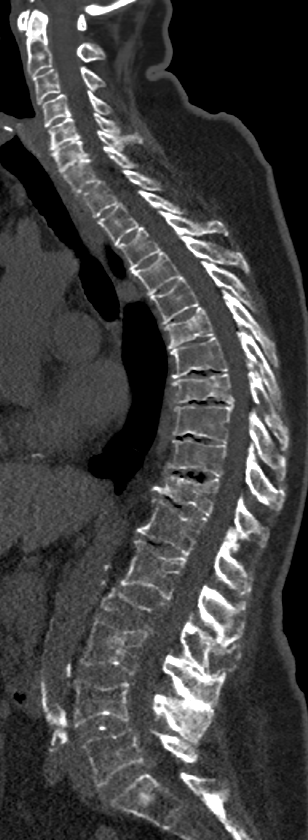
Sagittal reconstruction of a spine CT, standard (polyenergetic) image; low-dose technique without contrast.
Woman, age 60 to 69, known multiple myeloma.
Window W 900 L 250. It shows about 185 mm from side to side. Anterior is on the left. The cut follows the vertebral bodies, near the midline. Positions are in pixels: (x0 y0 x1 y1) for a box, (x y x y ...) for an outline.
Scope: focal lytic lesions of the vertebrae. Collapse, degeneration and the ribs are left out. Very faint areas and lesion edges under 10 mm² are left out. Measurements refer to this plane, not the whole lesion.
Levels shown: C1 to L5.
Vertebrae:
C1: (17 10 85 30)
C2: (26 10 104 76)
C3: (33 67 104 103)
C4: (42 90 110 126)
C5: (48 112 119 149)
C6: (52 131 142 171)
C7: (63 147 134 192)
T1: (83 170 158 216)
T2: (99 191 180 245)
T3: (119 212 227 270)
T4: (132 237 248 294)
T5: (152 261 254 322)
T6: (166 291 275 363)
T7: (171 332 278 403)
T8: (174 371 288 449)
T9: (174 406 285 480)
T10: (167 439 285 510)
T11: (153 476 269 546)
T12: (137 499 253 595)
L1: (121 541 245 646)
L2: (102 588 240 675)
L3: (81 621 224 705)
L4: (74 680 213 740)
L5: (83 730 198 785)
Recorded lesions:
0.8 x 0.6 cm focal osteolytic lesion, at (32 42 42 53).
0.5 x 0.3 cm focal osteolytic lesion, at (38 78 43 85).
0.6 x 0.4 cm focal osteolytic lesion, at (61 155 67 163).
0.5 x 0.3 cm focal osteolytic lesion, at (113 231 118 237).
1.0 x 0.6 cm focal osteolytic lesion, at (128 249 139 262).
1.1 x 0.5 cm focal osteolytic lesion, at (141 272 155 286); about 100 HU inside.
1.2 x 0.7 cm focal osteolytic lesion, at (158 298 173 315); about 50 HU inside.
0.7 x 0.3 cm focal osteolytic lesion, at (182 382 187 391).